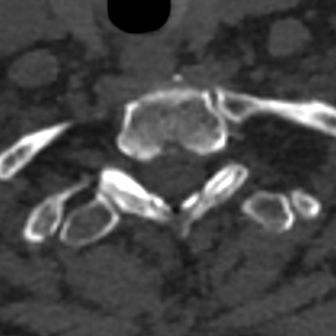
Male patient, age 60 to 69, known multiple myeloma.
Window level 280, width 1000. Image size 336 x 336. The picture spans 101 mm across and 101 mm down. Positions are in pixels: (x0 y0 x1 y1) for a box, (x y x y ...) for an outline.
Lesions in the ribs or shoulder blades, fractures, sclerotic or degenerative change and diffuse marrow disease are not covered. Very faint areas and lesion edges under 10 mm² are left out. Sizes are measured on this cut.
Axial CT of the spine, zoomed in, conventional reconstruction; low-dose technique without contrast.
Region: thoracic spine.
The slice cuts parts of T1 and T2.
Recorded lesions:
Focal lytic lesion, 1.1 x 0.5 cm, outline (187 101 203 104 216 122 213 125 206 125 197 113 183 108).